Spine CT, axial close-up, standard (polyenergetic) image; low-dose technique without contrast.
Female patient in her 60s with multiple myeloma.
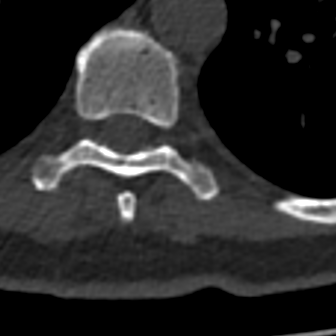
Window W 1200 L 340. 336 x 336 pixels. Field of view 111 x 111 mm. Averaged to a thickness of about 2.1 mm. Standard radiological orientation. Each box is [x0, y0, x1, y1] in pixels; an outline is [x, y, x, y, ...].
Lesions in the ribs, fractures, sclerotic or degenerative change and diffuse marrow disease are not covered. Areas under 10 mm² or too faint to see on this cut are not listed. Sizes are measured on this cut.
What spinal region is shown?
Thoracic spine.
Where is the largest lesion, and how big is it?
No focal lytic lesion is marked on this image.